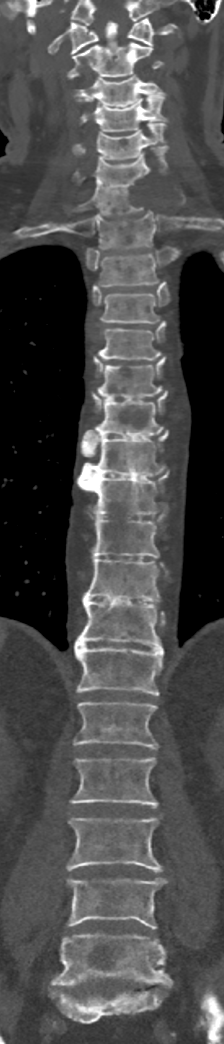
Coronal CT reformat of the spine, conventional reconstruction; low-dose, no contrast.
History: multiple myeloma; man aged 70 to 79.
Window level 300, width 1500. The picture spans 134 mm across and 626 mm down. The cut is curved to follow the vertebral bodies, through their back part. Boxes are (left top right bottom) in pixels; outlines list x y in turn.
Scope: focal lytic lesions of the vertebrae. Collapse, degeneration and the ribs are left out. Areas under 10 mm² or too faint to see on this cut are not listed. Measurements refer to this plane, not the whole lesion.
Vertebrae in view: C1 to L5.
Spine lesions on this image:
- 8 x 5 mm focal lytic lesion, at (106 58 116 70).
- 7 x 3 mm focal lytic lesion, at (110 90 114 100).
- 6 x 5 mm focal lytic lesion, at (118 139 128 146).
- 8 x 4 mm focal lytic lesion, at (124 170 134 180).
- 4 x 3 mm focal lytic lesion, at (111 208 117 213).
- 20 x 14 mm focal lytic lesion, outline (144 177 148 177 148 185 151 189 148 198 151 200 152 204 149 208 144 208 143 206 139 205 132 205 129 202 129 197 131 194 129 188 134 185 137 180).
- 5 x 3 mm focal lytic lesion, at (126 236 131 242).
- 5 x 4 mm focal lytic lesion, at (125 266 133 273).
- 9 x 6 mm focal lytic lesion, at (126 298 135 311).
- 4 x 3 mm focal lytic lesion, at (145 306 149 312).
- 8 x 6 mm focal lytic lesion, in 2 parts (size of the first), (120 367 131 377) and (108 385 117 392).
- 19 x 12 mm focal lytic lesion, outline (137 409 145 409 148 412 148 419 143 427 136 428 131 423 123 423 118 419 118 415 121 411 128 410 130 413 132 413).
- 9 x 6 mm focal lytic lesion, at (107 450 117 464).
- 11 x 7 mm focal lytic lesion, at (107 502 124 513).
- 5 x 3 mm focal lytic lesion, at (139 503 144 510).
- 4 x 3 mm focal lytic lesion, at (146 485 151 491).
- 21 x 15 mm focal lytic lesion, in 2 parts (size of the first), outline (118 520 125 521 128 525 128 529 126 531 122 531 120 533 121 535 117 536 115 539 120 545 120 552 108 551 108 547 112 545 114 541 109 538 106 538 102 529 105 524 110 522 116 522) and (137 531 143 537).
- 13 x 8 mm focal lytic lesion, at (89 653 108 671).
- 5 x 3 mm focal lytic lesion, at (76 734 81 741).
- 7 x 6 mm focal lytic lesion, at (91 775 100 785).
- 18 x 15 mm focal lytic lesion, outline (96 945 105 945 108 946 110 949 113 949 110 959 113 962 113 964 111 965 110 969 102 970 95 967 94 965 89 965 90 962 88 955).